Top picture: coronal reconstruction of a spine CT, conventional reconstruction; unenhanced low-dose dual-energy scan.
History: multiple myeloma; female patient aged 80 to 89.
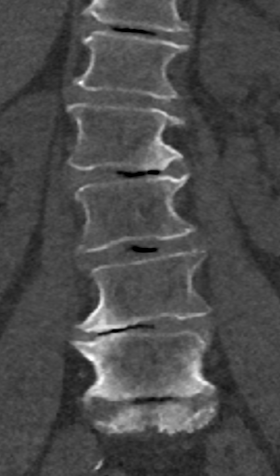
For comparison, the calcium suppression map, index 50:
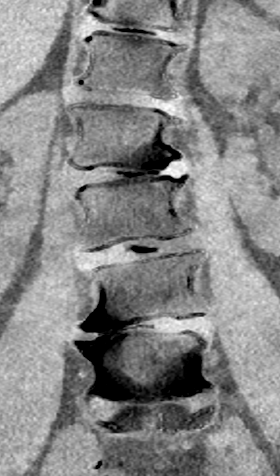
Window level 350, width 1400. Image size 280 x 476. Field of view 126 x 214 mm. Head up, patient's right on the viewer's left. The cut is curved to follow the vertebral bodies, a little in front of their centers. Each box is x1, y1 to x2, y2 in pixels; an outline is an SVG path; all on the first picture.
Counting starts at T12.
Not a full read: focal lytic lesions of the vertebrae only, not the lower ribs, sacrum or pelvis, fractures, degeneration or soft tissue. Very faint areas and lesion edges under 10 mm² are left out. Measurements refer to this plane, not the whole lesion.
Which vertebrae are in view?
The image shows T12 to L5.
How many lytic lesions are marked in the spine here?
One lytic lesion.
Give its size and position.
6 x 4 mm lytic lesion, at x1=140 y1=207 x2=153 y2=215.